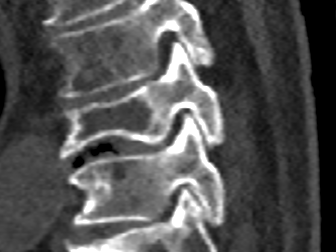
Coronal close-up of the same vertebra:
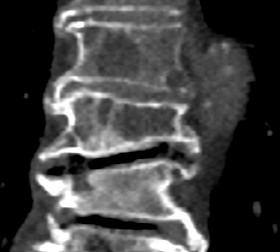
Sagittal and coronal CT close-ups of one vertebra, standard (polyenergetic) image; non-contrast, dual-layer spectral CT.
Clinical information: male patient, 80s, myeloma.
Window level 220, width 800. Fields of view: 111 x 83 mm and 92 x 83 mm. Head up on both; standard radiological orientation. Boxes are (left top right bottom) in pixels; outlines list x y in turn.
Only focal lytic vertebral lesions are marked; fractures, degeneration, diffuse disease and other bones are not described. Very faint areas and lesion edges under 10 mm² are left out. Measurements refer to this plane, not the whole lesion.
Thoracic spine.
Centered on T9. Also in view: T7, T8, T10 and T11.
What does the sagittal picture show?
Lytic lesion, 13 mm, outline (89 60 99 61 109 70 109 75 91 89 81 91 76 89 72 82 78 74 82 74 87 80 92 79 93 72 86 67). Lytic lesion, 24 mm, at (81 99 148 137). Lytic lesion, 6 mm, at (110 162 124 180). Lytic lesion, partly shown, at (149 243 166 251).
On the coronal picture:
6 mm lytic lesion, at (83 27 97 44). Lytic lesion, 17 mm, at (92 33 140 79). Lytic lesion, 6 mm, at (166 71 180 86). Lytic lesion, 9 mm, at (68 125 91 144). Lytic lesion, 20 mm, in 2 parts (size of the first), (116 104 174 137) and (98 98 112 124). Lytic lesion, 6 mm, at (74 178 91 190). Partly shown lytic lesion, at (86 235 112 251).
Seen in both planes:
Sagittal (72 60 109 91) matches coronal (166 71 180 86).